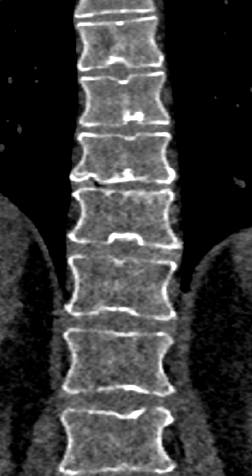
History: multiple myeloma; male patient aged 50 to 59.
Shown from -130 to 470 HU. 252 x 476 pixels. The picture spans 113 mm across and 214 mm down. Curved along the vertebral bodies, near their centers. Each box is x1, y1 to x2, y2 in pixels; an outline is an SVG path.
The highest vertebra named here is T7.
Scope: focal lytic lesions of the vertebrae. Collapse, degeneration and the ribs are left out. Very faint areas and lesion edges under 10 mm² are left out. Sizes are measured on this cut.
Spine CT, coronal reformat, standard (polyenergetic) image; low-dose technique without contrast.
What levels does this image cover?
Levels shown: T7 to L2.
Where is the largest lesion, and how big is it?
11 mm lytic lesion, at x1=92 y1=28 x2=113 y2=50.
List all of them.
11 mm lytic lesion, at x1=92 y1=28 x2=113 y2=50.
9 mm lytic lesion, at x1=158 y1=265 x2=169 y2=281.
5 mm lytic lesion, at x1=136 y1=435 x2=145 y2=444.